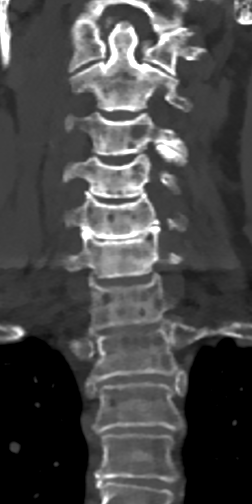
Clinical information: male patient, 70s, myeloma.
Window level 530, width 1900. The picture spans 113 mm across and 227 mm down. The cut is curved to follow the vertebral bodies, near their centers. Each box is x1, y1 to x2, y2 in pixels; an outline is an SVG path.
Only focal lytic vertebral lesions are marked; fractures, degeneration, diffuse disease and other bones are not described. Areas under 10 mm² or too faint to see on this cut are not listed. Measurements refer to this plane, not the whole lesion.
Coronal CT reformat of the spine, virtual monoenergetic reconstruction at 40 keV; low-dose, no contrast.
Levels shown: C1 to T4.
Vertebrae:
C1: x1=69 y1=15 x2=205 y2=74; C2: x1=69 y1=22 x2=192 y2=111; C3: x1=65 y1=113 x2=185 y2=155; C4: x1=63 y1=144 x2=185 y2=197; C5: x1=65 y1=192 x2=185 y2=238; C6: x1=63 y1=226 x2=181 y2=278; C7: x1=89 y1=273 x2=172 y2=328; T1: x1=91 y1=325 x2=177 y2=380; T2: x1=93 y1=383 x2=183 y2=431; T3: x1=95 y1=434 x2=177 y2=480; T4: x1=96 y1=482 x2=172 y2=503
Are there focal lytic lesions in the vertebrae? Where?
Osteolytic lesion, 5 mm, at x1=122 y1=72 x2=133 y2=78.
Osteolytic lesion, 8 mm, at x1=130 y1=125 x2=146 y2=137.
Osteolytic lesion, 5 mm, at x1=132 y1=164 x2=142 y2=171.
Osteolytic lesion, 8 mm, at x1=122 y1=249 x2=139 y2=255.
Osteolytic lesion, 5 mm, at x1=98 y1=314 x2=107 y2=321.
Osteolytic lesion, 5 mm, at x1=102 y1=294 x2=111 y2=303.
Osteolytic lesion, 10 mm, seen as 2 separate areas, of which the first was measured, x1=141 y1=285 x2=157 y2=300 and x1=154 y1=298 x2=161 y2=308.
Osteolytic lesion, 9 mm, at x1=143 y1=336 x2=162 y2=344.
Osteolytic lesion, 9 mm, at x1=157 y1=349 x2=169 y2=367.
Osteolytic lesion, 10 mm, at x1=150 y1=439 x2=166 y2=458.
Osteolytic lesion, partly visible, at x1=147 y1=497 x2=164 y2=503.